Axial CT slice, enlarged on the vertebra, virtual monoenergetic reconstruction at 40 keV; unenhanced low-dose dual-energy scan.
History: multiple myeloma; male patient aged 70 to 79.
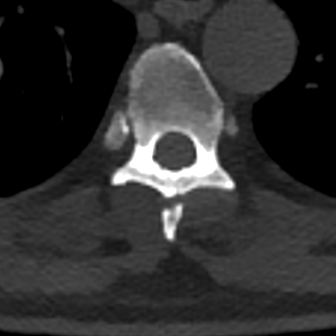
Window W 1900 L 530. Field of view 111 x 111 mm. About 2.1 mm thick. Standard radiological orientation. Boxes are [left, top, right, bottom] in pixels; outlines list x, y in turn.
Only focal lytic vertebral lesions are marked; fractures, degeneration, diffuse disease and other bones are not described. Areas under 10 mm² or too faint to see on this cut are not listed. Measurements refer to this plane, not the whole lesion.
Thoracic spine.
Levels in the slice: T5 and T6.
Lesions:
No lytic lesion was outlined on this cut.